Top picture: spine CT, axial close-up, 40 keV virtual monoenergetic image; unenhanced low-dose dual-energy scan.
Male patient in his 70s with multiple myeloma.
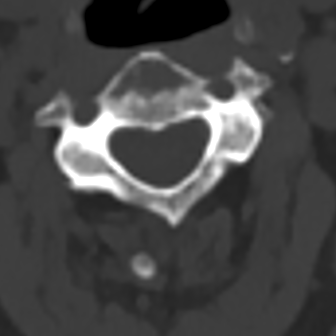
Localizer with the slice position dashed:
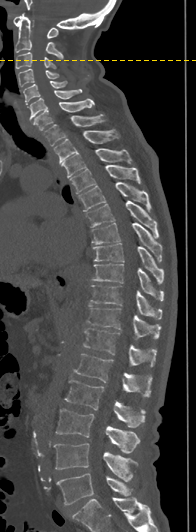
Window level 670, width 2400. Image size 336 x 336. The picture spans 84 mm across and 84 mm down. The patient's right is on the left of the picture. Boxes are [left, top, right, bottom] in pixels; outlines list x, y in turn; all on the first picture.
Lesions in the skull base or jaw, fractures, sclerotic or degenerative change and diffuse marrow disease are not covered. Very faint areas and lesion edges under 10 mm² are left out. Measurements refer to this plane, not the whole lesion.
This is C3.
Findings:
17 by 8 mm focal osteolytic lesion, outline [143, 60, 165, 64, 182, 77, 181, 83, 162, 90, 134, 86, 122, 94, 116, 94, 122, 80, 129, 73, 137, 72].
Summary: one focal osteolytic lesion.